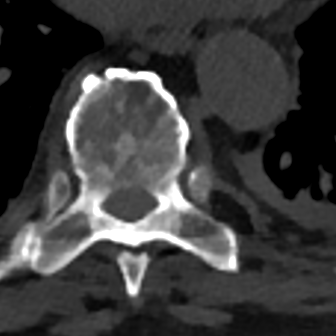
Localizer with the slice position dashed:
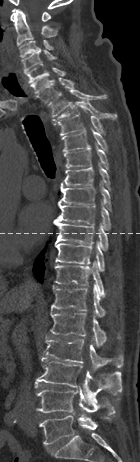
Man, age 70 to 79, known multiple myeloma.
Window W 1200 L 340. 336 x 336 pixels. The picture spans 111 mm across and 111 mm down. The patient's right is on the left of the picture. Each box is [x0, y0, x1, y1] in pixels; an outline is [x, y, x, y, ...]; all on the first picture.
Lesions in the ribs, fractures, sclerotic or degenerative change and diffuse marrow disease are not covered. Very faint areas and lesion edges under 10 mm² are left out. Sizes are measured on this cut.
First image: axial CT of the spine, zoomed in, 40 keV virtual monoenergetic image; unenhanced low-dose dual-energy scan.
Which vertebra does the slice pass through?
The slice cuts parts of T8 and T9.
Vertebra: [32, 69, 235, 272].
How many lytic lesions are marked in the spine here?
One focal lytic lesion.
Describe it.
- Focal lytic lesion, 9 mm, at [126, 81, 149, 103].